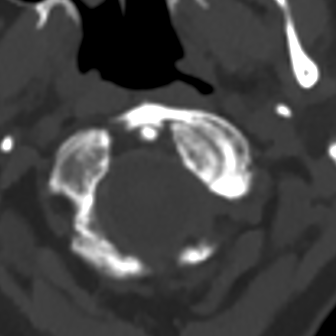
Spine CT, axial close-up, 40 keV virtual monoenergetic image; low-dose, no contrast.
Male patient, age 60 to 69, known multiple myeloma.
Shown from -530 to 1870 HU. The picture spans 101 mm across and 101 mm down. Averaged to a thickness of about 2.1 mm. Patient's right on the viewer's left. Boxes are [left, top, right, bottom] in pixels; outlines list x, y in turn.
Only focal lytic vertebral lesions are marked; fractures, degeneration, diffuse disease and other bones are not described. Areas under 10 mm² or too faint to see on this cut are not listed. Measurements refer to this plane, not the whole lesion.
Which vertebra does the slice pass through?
This is C1.
C1 lies at [64, 104, 251, 197].
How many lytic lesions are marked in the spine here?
No lytic lesion is recorded on this cut.